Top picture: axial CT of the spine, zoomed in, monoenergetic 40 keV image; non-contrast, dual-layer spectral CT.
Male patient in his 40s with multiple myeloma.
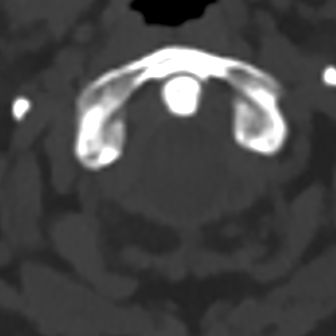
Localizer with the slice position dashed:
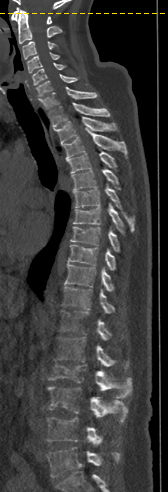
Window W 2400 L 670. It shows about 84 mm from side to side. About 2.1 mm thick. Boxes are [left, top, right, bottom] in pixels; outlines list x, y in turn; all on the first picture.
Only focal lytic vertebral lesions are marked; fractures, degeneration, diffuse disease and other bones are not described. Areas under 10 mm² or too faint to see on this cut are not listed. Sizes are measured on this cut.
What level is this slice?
The slice cuts parts of C1 and C2.
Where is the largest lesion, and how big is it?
No focal lytic lesion is marked on this image.